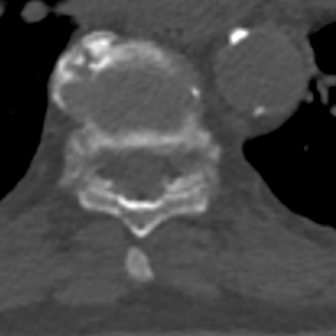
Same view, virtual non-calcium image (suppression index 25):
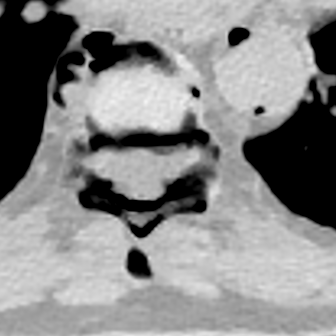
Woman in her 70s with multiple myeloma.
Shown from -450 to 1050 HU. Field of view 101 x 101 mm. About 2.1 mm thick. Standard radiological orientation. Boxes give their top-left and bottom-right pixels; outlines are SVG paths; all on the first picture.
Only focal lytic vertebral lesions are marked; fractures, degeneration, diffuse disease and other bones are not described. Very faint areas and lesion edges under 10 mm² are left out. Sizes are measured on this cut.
First image: spine CT, axial close-up, standard (polyenergetic) image; non-contrast, dual-layer spectral CT.
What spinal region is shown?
Thoracic spine.
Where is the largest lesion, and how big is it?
No focal lytic lesion is marked on this image.